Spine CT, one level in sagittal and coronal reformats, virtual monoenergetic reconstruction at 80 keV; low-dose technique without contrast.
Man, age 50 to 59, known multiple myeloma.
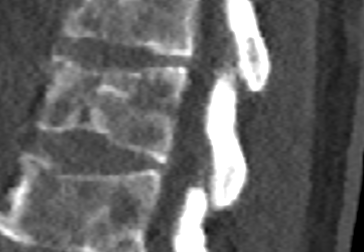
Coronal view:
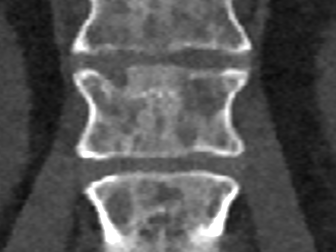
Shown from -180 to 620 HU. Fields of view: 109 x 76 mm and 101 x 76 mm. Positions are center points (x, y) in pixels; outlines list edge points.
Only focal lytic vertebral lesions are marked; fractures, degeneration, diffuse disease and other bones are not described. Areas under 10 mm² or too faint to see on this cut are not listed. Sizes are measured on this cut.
Region: thoracic and lumbar spine.
Centered on L1. Neighbors in view: T12 and L2.
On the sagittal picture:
Focal lytic lesion, 5 x 3 mm, at center (91, 20).
Focal lytic lesion, 8 x 5 mm, at center (60, 112).
Focal lytic lesion, 13 x 9 mm, seen as 2 separate areas, of which the first was measured, center (149, 92) and center (92, 81).
Focal lytic lesion, 10 x 6 mm, at center (145, 136).
Focal lytic lesion, 17 x 8 mm, seen as 2 separate areas, of which the first was measured, outline (42, 169) (52, 172) (60, 186) (54, 196) (45, 201) (45, 215) (37, 222) (25, 222) (24, 218) (30, 213) (30, 193) and center (117, 210).
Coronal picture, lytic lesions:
- Focal lytic lesion, partly visible, at center (117, 6).
- Focal lytic lesion, 6 x 3 mm, at center (128, 124).
- Focal lytic lesion, 6 x 6 mm, at center (186, 137).
- Focal lytic lesion, 15 x 12 mm, at center (201, 98).
- Focal lytic lesion, 10 x 7 mm, at center (117, 209).
- Focal lytic lesion, 10 x 6 mm, at center (164, 194).
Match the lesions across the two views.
The lesion at center (145, 136) (sagittal) is the one at center (186, 137) (coronal): 10 mm front to back, 6 mm side to side, 6 mm tall.